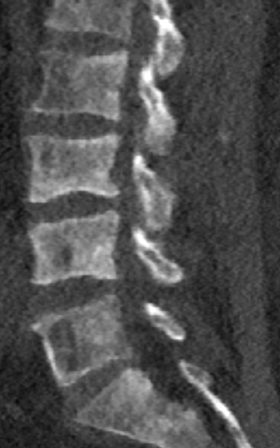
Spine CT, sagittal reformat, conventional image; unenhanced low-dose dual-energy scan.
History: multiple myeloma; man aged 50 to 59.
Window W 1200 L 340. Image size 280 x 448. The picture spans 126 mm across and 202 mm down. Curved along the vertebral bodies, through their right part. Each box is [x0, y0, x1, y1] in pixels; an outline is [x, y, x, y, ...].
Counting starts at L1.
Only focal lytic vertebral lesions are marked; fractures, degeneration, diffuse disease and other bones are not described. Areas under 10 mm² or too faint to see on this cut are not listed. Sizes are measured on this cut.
The image shows L1 to L5.
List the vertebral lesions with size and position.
| Finding | Size | Location |
|---|---|---|
| focal osteolytic lesion | 9 mm | [40, 149, 51, 168] |
| focal osteolytic lesion | 11 mm | [61, 247, 71, 270] |
| focal osteolytic lesion | 23 mm, mean about 70 HU | outline [61, 321, 71, 322, 70, 328, 74, 334, 74, 342, 78, 352, 76, 359, 80, 363, 82, 359, 87, 359, 80, 363, 75, 370, 67, 370, 66, 363, 61, 360, 64, 353, 71, 350, 68, 344, 65, 343, 61, 346, 55, 346, 49, 338, 52, 326] |